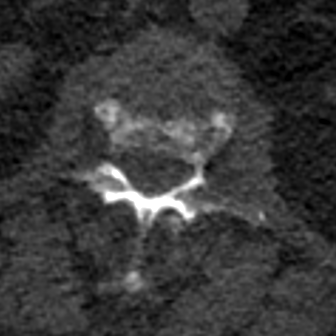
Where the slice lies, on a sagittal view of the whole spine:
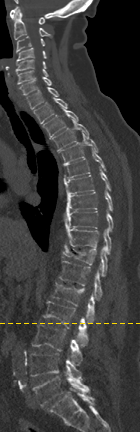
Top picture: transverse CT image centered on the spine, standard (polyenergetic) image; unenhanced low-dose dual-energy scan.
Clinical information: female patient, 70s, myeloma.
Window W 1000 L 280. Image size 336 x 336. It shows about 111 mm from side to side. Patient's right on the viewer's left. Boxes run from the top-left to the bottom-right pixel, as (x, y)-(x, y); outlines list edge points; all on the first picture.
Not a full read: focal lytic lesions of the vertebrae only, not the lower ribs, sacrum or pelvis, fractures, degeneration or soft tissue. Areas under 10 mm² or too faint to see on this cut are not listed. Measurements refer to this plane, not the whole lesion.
This is L2.
Vertebra: (78, 101)-(263, 227).
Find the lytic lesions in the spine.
No lytic lesion was outlined on this cut.